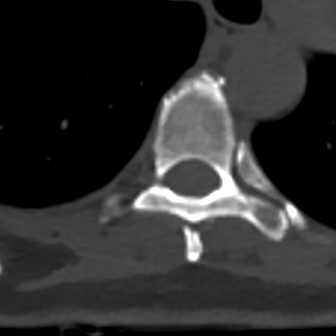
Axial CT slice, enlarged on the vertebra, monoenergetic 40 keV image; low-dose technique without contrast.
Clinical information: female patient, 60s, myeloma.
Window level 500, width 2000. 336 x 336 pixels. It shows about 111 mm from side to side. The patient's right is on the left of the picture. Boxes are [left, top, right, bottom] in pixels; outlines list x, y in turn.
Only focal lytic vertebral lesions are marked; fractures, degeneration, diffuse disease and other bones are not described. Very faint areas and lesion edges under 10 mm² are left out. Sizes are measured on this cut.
The slice lies in the thoracic spine.
Vertebra: [109, 75, 287, 237].
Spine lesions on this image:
No lytic lesion is recorded on this cut.